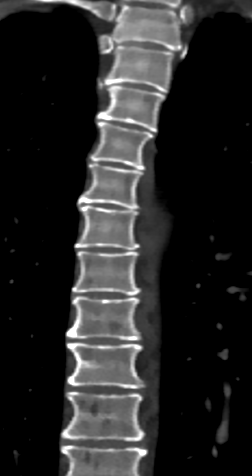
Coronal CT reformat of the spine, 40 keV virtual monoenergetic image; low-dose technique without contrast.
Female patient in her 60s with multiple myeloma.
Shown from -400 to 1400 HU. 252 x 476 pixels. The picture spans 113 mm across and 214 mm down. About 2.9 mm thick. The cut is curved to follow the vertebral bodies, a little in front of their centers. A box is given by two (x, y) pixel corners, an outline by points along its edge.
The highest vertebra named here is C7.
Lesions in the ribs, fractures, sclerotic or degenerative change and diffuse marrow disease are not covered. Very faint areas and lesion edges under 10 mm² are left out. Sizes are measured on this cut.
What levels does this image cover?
Vertebrae in view: C7 to T11.
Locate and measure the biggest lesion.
7 x 4 mm focal lytic lesion, at (90, 401)-(98, 415).
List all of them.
- 5 x 3 mm focal lytic lesion, at (110, 323)-(120, 329).
- 7 x 4 mm focal lytic lesion, at (90, 401)-(98, 415).